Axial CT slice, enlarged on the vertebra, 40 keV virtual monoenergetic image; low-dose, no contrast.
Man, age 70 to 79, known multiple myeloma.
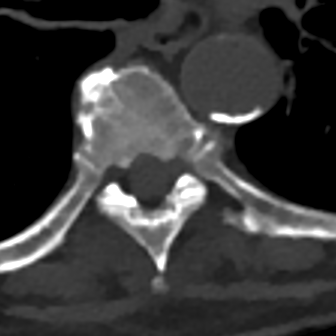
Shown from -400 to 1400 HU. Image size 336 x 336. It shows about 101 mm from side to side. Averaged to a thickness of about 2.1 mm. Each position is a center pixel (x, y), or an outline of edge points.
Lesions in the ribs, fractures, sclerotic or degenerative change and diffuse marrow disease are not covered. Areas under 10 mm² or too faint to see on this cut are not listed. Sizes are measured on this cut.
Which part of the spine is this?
Thoracic spine.
Levels in the slice: T6 and T7.
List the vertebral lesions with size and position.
No lytic lesion is recorded on this cut.